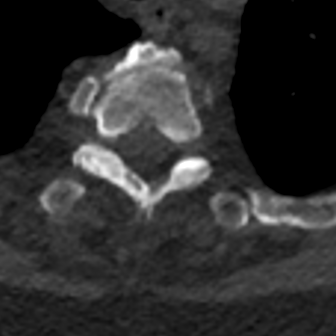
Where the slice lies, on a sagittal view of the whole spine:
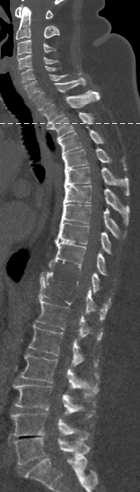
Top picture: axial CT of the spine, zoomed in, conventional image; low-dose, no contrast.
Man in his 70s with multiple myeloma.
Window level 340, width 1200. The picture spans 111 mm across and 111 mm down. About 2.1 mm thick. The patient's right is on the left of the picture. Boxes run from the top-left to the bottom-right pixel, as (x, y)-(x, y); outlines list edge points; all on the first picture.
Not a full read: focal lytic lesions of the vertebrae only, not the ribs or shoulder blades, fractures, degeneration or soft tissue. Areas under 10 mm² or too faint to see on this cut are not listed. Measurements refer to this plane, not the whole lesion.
The slice cuts parts of T1, T2 and T3.
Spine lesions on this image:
No focal lytic lesion is marked on this image.